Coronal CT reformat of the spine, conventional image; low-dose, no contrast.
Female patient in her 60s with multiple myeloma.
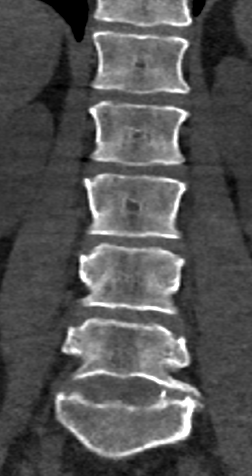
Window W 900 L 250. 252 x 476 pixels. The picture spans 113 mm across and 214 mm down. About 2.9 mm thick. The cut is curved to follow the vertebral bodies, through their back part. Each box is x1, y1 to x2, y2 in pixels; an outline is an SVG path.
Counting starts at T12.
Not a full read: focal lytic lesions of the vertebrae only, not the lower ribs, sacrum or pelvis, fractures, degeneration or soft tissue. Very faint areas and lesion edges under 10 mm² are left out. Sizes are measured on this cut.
Levels shown: T12 to L5.
Spine lesions on this image:
| Label | Size on this cut | Position |
|---|---|---|
| osteolytic lesion | 0.5 x 0.2 cm | x1=168 y1=54 x2=173 y2=65 |